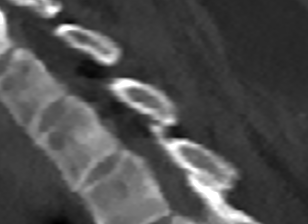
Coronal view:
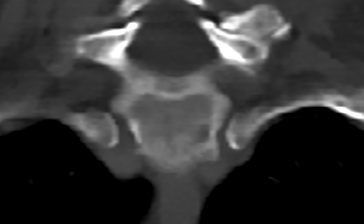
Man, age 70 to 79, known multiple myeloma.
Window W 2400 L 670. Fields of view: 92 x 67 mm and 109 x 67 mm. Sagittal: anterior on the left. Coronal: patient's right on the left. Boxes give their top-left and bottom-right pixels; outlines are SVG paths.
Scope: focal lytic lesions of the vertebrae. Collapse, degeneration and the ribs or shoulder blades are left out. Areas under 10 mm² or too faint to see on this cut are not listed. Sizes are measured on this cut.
Spine CT, one level in sagittal and coronal reformats, virtual monoenergetic reconstruction at 40 keV; non-contrast, dual-layer spectral CT.
Region: cervical and thoracic spine.
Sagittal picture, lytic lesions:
- Focal osteolytic lesion, 6 by 5 mm, at x1=49 y1=132 x2=64 y2=149.
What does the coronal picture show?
- Focal osteolytic lesion, 6 by 4 mm, at x1=197 y1=125 x2=209 y2=142.
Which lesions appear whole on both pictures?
The lesion at x1=49 y1=132 x2=64 y2=149 (sagittal) is the one at x1=197 y1=125 x2=209 y2=142 (coronal).